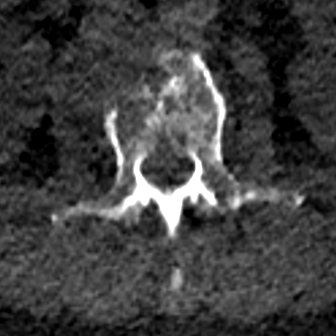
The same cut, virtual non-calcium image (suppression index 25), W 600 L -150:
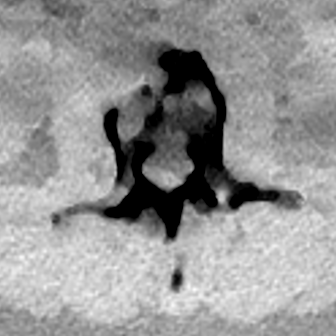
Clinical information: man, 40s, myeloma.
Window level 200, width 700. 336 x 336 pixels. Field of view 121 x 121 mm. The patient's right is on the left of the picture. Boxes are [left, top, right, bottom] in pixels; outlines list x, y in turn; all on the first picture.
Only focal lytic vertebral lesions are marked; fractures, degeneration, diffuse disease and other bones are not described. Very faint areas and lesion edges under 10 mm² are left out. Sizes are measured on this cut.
Top picture: transverse CT image centered on the spine, conventional image; low-dose technique without contrast.
Lumbar spine.
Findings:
- Focal lytic lesion, 3.1 x 1.5 cm, outline [146, 60, 167, 75, 160, 83, 158, 92, 154, 92, 148, 84, 139, 84, 130, 93, 132, 99, 142, 98, 150, 108, 137, 135, 132, 135, 121, 143, 117, 137, 119, 109, 112, 107, 114, 92, 123, 77].
- Focal lytic lesion, 0.6 x 0.4 cm, at [196, 90, 208, 105].